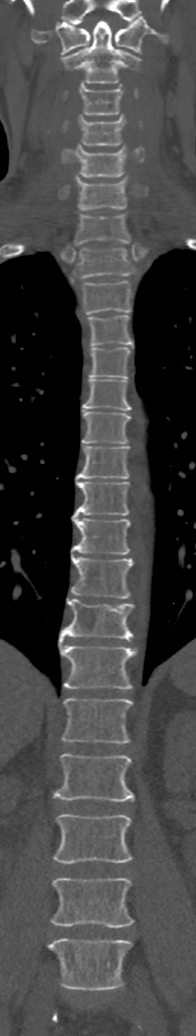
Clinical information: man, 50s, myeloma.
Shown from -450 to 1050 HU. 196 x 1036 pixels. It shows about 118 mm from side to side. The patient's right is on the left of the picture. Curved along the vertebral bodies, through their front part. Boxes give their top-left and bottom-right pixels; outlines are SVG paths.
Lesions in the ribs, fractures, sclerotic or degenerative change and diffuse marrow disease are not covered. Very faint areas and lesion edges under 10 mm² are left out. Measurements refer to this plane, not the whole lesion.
Coronal reconstruction of a spine CT, conventional reconstruction; low-dose, no contrast.
The image shows C1 to L5.
Recorded lesions:
Focal osteolytic lesion, 12 x 6 mm, at x1=94 y1=56 x2=111 y2=66; attenuation near 80 HU.
Focal osteolytic lesion, 10 x 5 mm, at x1=117 y1=288 x2=125 y2=303.
Focal osteolytic lesion, 12 x 8 mm, at x1=86 y1=567 x2=99 y2=583; attenuation near 50 HU.
Focal osteolytic lesion, 18 x 11 mm, at x1=75 y1=604 x2=96 y2=629; attenuation near 40 HU.